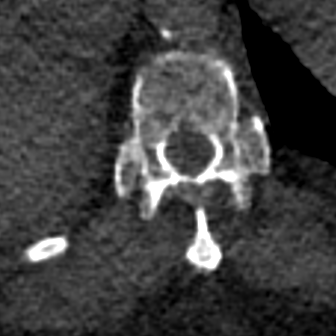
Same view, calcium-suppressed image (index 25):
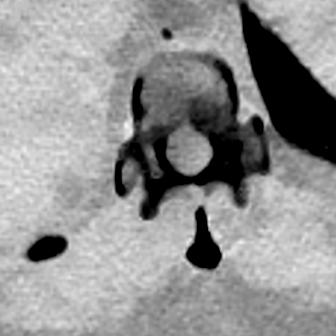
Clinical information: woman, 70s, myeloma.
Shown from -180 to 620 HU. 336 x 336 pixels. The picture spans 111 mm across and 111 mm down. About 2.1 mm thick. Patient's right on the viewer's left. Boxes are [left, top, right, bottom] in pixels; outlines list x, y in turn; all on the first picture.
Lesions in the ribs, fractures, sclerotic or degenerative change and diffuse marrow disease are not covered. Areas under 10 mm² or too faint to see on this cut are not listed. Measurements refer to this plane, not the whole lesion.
First image: axial CT slice, enlarged on the vertebra, conventional image; low-dose, no contrast.
Thoracic spine.
Levels in the slice: T10 and T11.
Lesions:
Lytic lesion, 11 x 6 mm, outline [155, 111, 172, 114, 170, 121, 167, 124, 161, 124, 158, 119, 152, 119, 150, 129, 143, 130, 145, 115].